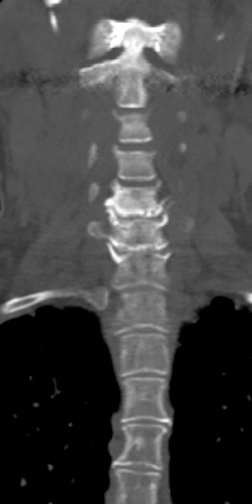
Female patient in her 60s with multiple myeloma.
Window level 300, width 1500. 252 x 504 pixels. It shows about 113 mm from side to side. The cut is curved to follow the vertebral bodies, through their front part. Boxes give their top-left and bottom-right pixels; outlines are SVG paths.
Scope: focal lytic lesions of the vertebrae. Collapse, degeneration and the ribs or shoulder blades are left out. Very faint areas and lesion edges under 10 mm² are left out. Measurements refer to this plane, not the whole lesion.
Coronal reconstruction of a spine CT, conventional reconstruction; low-dose, no contrast.
Levels shown: C1 to T5.
Lesions:
No lytic lesion was outlined on this cut.